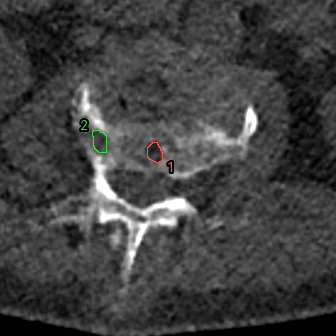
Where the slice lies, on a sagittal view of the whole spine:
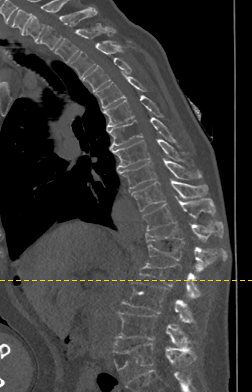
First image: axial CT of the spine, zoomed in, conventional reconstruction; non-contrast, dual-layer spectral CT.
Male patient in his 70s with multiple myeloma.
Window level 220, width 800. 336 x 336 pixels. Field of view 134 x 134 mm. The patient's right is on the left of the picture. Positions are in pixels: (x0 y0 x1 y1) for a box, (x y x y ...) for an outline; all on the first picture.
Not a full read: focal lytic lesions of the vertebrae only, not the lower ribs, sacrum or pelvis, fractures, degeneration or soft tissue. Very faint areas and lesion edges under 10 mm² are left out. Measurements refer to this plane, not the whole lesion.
Level: L2.
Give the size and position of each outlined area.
1. Focal osteolytic lesion, 0.8 x 0.5 cm, at (148 143 161 161).
2. Focal osteolytic lesion, 0.9 x 0.5 cm, at (93 131 105 151).